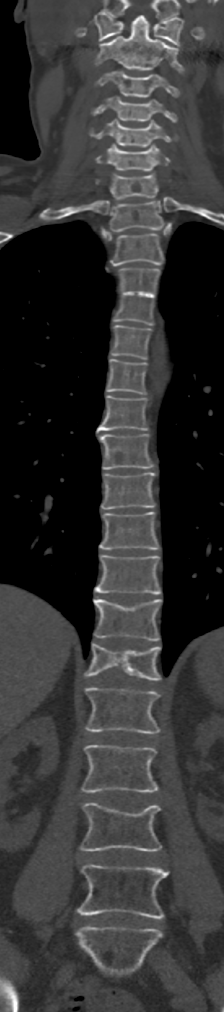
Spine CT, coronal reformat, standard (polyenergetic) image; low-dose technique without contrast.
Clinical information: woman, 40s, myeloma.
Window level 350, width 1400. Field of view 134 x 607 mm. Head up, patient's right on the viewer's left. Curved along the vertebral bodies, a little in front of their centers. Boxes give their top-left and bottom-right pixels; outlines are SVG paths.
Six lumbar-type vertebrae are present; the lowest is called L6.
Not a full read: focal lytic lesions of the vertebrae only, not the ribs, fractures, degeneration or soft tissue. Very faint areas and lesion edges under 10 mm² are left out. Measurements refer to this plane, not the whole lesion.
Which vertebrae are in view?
The image shows C1 to L6.
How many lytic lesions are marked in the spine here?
14 osteolytic lesions.
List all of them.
0.6 x 0.4 cm osteolytic lesion, in 2 parts (size of the first), x1=121 y1=45 x2=131 y2=51 and x1=138 y1=49 x2=153 y2=53.
0.4 x 0.4 cm osteolytic lesion, at x1=124 y1=80 x2=130 y2=86.
0.7 x 0.6 cm osteolytic lesion, at x1=131 y1=182 x2=140 y2=191.
0.7 x 0.5 cm osteolytic lesion, at x1=131 y1=210 x2=138 y2=220.
1.0 x 0.4 cm osteolytic lesion, at x1=118 y1=241 x2=125 y2=257.
0.6 x 0.3 cm osteolytic lesion, at x1=154 y1=251 x2=159 y2=259.
0.7 x 0.3 cm osteolytic lesion, at x1=143 y1=274 x2=148 y2=284.
0.9 x 0.6 cm osteolytic lesion, at x1=114 y1=452 x2=124 y2=464.
0.8 x 0.5 cm osteolytic lesion, at x1=109 y1=521 x2=116 y2=534.
0.7 x 0.4 cm osteolytic lesion, at x1=113 y1=617 x2=120 y2=626.
1.4 x 0.8 cm osteolytic lesion, at x1=96 y1=702 x2=109 y2=724.
0.9 x 0.5 cm osteolytic lesion, at x1=92 y1=885 x2=99 y2=899.
0.7 x 0.3 cm osteolytic lesion, at x1=120 y1=874 x2=125 y2=884.
0.9 x 0.6 cm osteolytic lesion, at x1=102 y1=950 x2=112 y2=964.